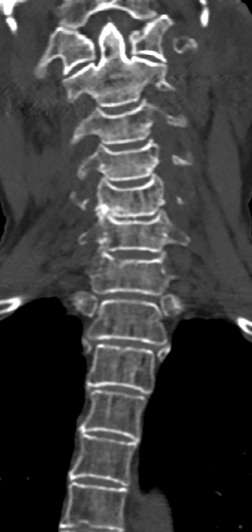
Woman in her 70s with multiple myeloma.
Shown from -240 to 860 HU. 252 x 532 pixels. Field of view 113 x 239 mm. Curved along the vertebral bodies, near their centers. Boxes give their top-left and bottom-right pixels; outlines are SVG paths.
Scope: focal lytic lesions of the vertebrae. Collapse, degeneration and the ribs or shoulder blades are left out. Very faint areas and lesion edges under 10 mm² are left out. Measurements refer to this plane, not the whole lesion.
Coronal reconstruction of a spine CT, conventional image; non-contrast, dual-layer spectral CT.
Levels shown: C1 to T5.
Spine lesions on this image:
9 x 4 mm focal lytic lesion, at x1=129 y1=111 x2=146 y2=122.
6 x 4 mm focal lytic lesion, at x1=110 y1=233 x2=118 y2=246.
6 x 4 mm focal lytic lesion, at x1=98 y1=259 x2=108 y2=269.
8 x 6 mm focal lytic lesion, in 2 parts (size of the first), x1=134 y1=372 x2=150 y2=384 and x1=141 y1=355 x2=148 y2=370.
8 x 2 mm focal lytic lesion, at x1=129 y1=407 x2=133 y2=423.
9 x 5 mm focal lytic lesion, at x1=77 y1=455 x2=90 y2=472.
9 x 4 mm focal lytic lesion, at x1=72 y1=506 x2=89 y2=518.